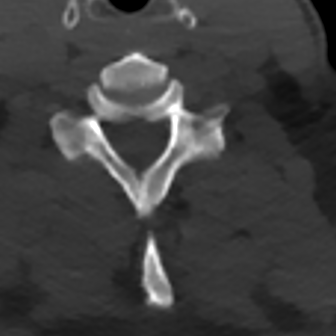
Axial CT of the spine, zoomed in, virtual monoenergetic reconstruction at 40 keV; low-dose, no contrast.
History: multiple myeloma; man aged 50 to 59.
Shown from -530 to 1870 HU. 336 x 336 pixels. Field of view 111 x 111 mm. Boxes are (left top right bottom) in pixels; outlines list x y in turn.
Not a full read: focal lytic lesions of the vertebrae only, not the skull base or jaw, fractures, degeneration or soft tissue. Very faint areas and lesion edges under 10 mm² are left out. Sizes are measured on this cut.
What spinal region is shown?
Cervical spine.
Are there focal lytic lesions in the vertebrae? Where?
No focal lytic lesion is marked on this image.